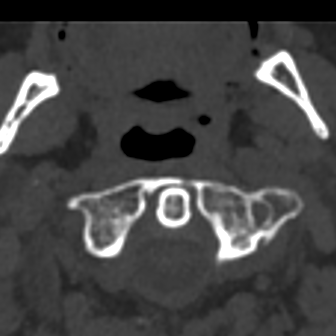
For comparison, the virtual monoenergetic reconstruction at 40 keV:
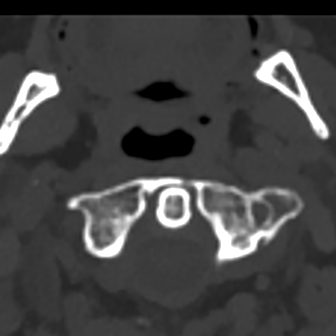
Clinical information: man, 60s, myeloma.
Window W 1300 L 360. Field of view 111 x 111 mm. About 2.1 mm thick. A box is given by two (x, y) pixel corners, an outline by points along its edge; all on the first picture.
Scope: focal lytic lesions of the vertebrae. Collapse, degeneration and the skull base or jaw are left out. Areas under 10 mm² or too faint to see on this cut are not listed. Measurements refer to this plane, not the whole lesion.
Top picture: axial CT of the spine, zoomed in, standard (polyenergetic) image; non-contrast, dual-layer spectral CT.
Levels in the slice: C1 and C2.
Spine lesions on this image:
No focal lytic lesion is marked on this image.